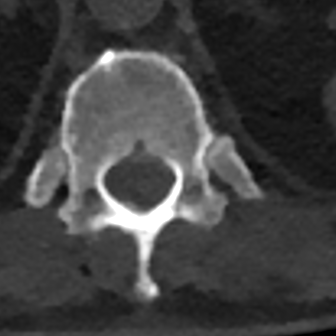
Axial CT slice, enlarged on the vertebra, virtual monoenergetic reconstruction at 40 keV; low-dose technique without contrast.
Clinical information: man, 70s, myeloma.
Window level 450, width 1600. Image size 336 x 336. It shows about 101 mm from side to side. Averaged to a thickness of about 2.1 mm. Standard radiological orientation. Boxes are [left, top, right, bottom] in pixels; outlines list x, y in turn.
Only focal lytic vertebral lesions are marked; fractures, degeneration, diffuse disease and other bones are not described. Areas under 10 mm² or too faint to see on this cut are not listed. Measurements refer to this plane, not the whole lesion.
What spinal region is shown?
Thoracic spine.
Level: T12.
T12 lies at [59, 52, 224, 295].
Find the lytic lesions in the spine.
No lytic lesion was outlined on this cut.